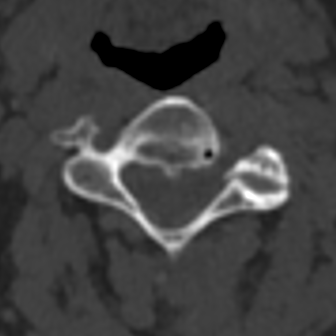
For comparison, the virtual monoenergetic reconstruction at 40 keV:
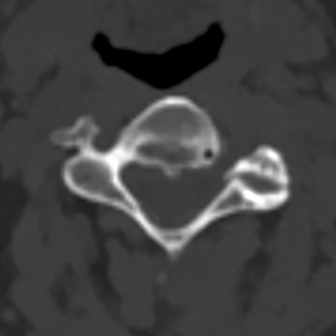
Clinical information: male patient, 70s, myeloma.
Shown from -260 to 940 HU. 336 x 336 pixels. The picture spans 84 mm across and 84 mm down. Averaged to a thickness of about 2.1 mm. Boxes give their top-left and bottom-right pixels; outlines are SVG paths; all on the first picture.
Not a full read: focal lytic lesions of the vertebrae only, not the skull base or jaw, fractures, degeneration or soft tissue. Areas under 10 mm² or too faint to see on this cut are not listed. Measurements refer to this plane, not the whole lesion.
Top picture: axial CT of the spine, zoomed in, conventional reconstruction; non-contrast, dual-layer spectral CT.
Cervical spine.
Levels in the slice: C3 and C4.
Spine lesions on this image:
| Label | Size on this cut | Position |
|---|---|---|
| lytic lesion | 10 x 3 mm | outline M147 149L183 153L184 158L179 163H172L161 156L149 155Z |